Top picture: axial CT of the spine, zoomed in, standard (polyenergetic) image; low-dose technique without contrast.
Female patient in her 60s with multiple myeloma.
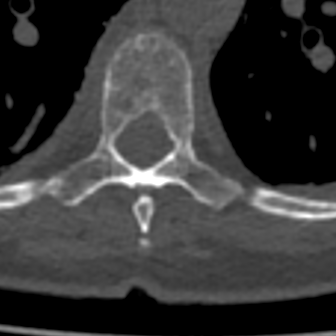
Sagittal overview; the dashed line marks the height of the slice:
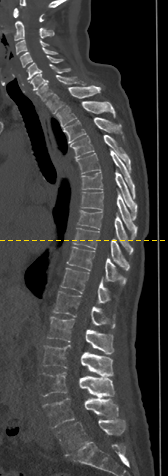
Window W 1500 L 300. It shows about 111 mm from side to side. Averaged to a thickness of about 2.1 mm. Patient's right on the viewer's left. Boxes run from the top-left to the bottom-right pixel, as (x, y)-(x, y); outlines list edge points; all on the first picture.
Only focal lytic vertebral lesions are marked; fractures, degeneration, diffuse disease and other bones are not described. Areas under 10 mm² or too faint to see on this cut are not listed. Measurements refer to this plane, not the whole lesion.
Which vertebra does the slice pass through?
The slice cuts parts of T8 and T9.
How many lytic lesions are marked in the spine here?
Two focal lytic lesions.
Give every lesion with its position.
4 x 3 mm focal lytic lesion, at (118, 100)-(131, 110).
6 x 4 mm focal lytic lesion, at (132, 77)-(149, 88).